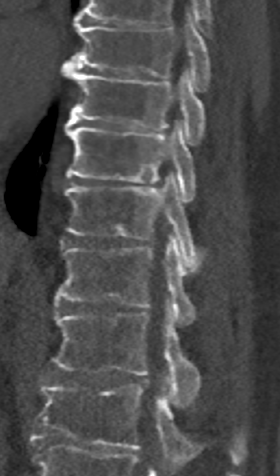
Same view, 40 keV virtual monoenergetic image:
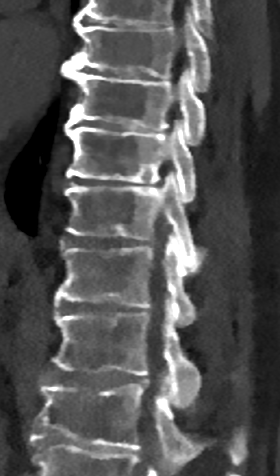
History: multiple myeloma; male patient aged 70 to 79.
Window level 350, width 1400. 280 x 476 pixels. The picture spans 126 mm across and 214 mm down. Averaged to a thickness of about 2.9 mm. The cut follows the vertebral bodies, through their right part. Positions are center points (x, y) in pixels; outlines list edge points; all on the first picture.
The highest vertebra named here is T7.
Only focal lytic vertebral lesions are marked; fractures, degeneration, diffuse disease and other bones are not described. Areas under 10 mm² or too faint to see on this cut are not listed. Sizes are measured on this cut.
Top picture: spine CT, sagittal reformat, conventional image; low-dose, no contrast.
The image shows T7 to L3.
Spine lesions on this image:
Lytic lesion, 17 x 9 mm, at center (104, 146).
Summary: one lytic lesion.